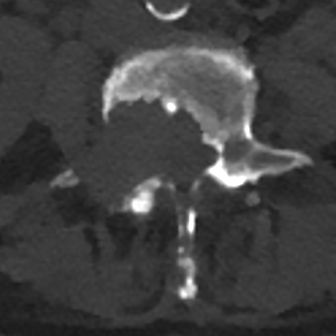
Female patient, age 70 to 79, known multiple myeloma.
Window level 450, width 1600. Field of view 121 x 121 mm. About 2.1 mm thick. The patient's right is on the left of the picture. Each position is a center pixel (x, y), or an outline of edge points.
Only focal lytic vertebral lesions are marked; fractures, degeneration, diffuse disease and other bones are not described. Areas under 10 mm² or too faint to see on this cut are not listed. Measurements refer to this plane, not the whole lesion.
Transverse CT image centered on the spine, 40 keV virtual monoenergetic image; low-dose technique without contrast.
Region: lumbar spine.
The slice cuts parts of L3 and L4.
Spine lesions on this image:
29 mm focal osteolytic lesion, outline (139, 98) (147, 103) (158, 99) (169, 117) (180, 109) (188, 112) (192, 119) (199, 123) (201, 130) (199, 137) (194, 138) (177, 130) (160, 129) (155, 124) (128, 113) (124, 108) (125, 104).
Total: one focal osteolytic lesion.